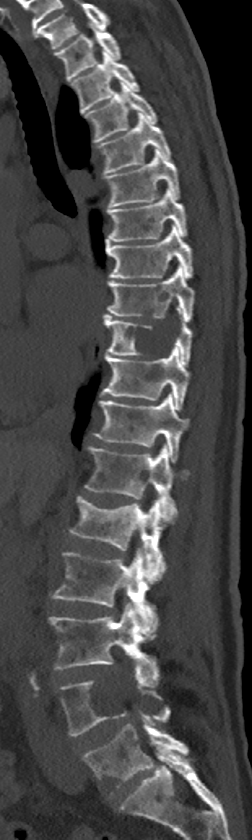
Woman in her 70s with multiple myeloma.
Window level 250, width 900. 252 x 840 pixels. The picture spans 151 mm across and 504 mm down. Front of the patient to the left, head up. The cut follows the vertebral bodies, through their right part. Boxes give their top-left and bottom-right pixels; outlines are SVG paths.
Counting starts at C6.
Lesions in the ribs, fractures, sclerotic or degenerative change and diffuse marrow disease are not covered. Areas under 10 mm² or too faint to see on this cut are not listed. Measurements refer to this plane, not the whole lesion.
Sagittal reconstruction of a spine CT, virtual monoenergetic reconstruction at 80 keV; low-dose, no contrast.
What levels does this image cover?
Levels shown: C6 to L5.
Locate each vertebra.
C6: x1=20 y1=0 x2=62 y2=29
C7: x1=36 y1=3 x2=108 y2=48
T1: x1=55 y1=28 x2=119 y2=79
T2: x1=72 y1=52 x2=139 y2=112
T3: x1=85 y1=82 x2=157 y2=141
T4: x1=99 y1=114 x2=170 y2=173
T5: x1=106 y1=148 x2=179 y2=206
T6: x1=108 y1=186 x2=186 y2=241
T7: x1=106 y1=226 x2=193 y2=278
T8: x1=107 y1=266 x2=194 y2=321
T9: x1=104 y1=307 x2=192 y2=363
T10: x1=102 y1=349 x2=189 y2=409
T11: x1=95 y1=395 x2=188 y2=461
T12: x1=85 y1=446 x2=188 y2=519
L1: x1=70 y1=496 x2=165 y2=583
L2: x1=52 y1=549 x2=157 y2=635
L3: x1=49 y1=603 x2=158 y2=686
L4: x1=58 y1=681 x2=170 y2=735
L5: x1=83 y1=716 x2=188 y2=789
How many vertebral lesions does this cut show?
19 lytic lesions.
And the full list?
Lytic lesion, 0.5 x 0.3 cm, at x1=31 y1=1 x2=38 y2=6.
Lytic lesion, 1.1 x 0.6 cm, at x1=66 y1=48 x2=83 y2=60.
Lytic lesion, 0.7 x 0.3 cm, at x1=82 y1=92 x2=88 y2=102.
Lytic lesion, 0.6 x 0.5 cm, at x1=104 y1=122 x2=113 y2=130.
Lytic lesion, 0.6 x 0.4 cm, at x1=142 y1=223 x2=151 y2=231.
Lytic lesion, 0.8 x 0.3 cm, at x1=124 y1=288 x2=129 y2=300.
Lytic lesion, 0.9 x 0.4 cm, at x1=135 y1=295 x2=147 y2=305.
Lytic lesion, 0.6 x 0.3 cm, at x1=144 y1=311 x2=152 y2=315.
Lytic lesion, 0.7 x 0.5 cm, at x1=158 y1=291 x2=168 y2=300.
Lytic lesion, 3.3 x 1.8 cm, seen as 2 separate areas, of which the first was measured, outline M153 325H179L180 332L172 345L157 344L148 354H142L136 349L135 340L128 339L126 336L127 330L129 327H141L151 330Z and x1=114 y1=345 x2=121 y2=351.
Lytic lesion, 0.4 x 0.3 cm, at x1=133 y1=379 x2=138 y2=385.
Lytic lesion, 1.2 x 0.9 cm, at x1=145 y1=365 x2=162 y2=381.
Lytic lesion, 0.4 x 0.3 cm, at x1=113 y1=409 x2=119 y2=414.
Lytic lesion, 0.5 x 0.4 cm, at x1=98 y1=473 x2=104 y2=479.
Lytic lesion, 0.5 x 0.3 cm, at x1=140 y1=470 x2=148 y2=475.
Lytic lesion, 1.1 x 0.6 cm, at x1=60 y1=688 x2=77 y2=698.
Lytic lesion, 2.4 x 1.5 cm, at x1=89 y1=683 x2=121 y2=715.
Lytic lesion, 0.8 x 0.6 cm, at x1=101 y1=775 x2=113 y2=785.
Lytic lesion, 0.7 x 0.5 cm, at x1=117 y1=750 x2=127 y2=758.